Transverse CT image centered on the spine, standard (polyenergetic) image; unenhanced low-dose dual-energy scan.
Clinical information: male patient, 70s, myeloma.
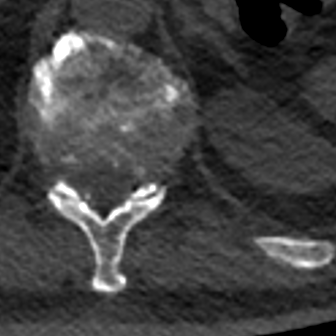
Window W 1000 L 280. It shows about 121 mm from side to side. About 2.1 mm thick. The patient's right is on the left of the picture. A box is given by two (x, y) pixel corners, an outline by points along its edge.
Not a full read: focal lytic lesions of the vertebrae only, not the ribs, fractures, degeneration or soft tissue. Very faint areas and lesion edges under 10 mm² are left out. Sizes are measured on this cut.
Thoracic spine.
Levels in the slice: T11 and T12.
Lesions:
| Label | Size on this cut | Position |
|---|---|---|
| lytic lesion | 17 by 13 mm | outline (111, 58) (115, 60) (121, 58) (132, 73) (140, 72) (138, 77) (141, 83) (134, 87) (119, 87) (116, 82) (112, 82) (108, 87) (108, 92) (102, 97) (99, 95) (101, 89) (99, 75) (109, 67) |